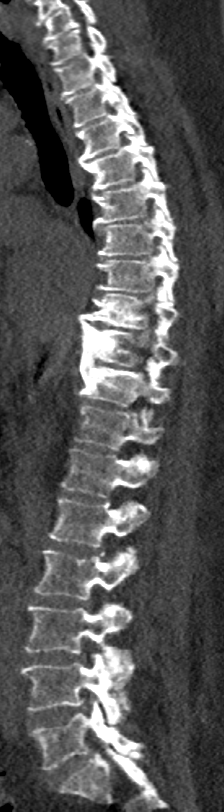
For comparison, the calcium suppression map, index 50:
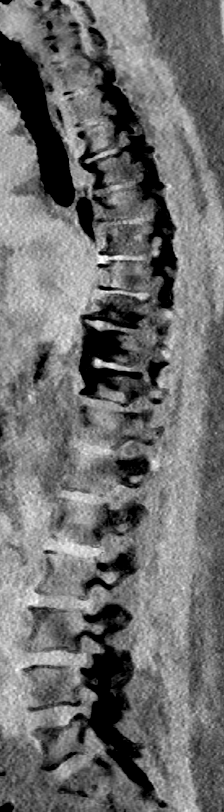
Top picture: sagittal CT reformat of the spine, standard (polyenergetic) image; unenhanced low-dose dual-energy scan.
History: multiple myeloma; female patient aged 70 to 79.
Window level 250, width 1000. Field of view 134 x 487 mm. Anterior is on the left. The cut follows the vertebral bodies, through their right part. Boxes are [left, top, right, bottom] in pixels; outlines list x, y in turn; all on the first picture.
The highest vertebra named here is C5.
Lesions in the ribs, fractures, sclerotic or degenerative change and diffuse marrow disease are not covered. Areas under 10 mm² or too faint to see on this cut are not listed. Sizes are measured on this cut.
Vertebrae in view: C5 to L5.
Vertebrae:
C5: [33, 0, 63, 24]
C6: [43, 0, 95, 41]
C7: [45, 26, 105, 64]
T1: [54, 48, 115, 95]
T2: [66, 74, 134, 127]
T3: [75, 104, 146, 160]
T4: [80, 136, 162, 189]
T5: [92, 171, 172, 224]
T6: [98, 209, 177, 260]
T7: [98, 247, 178, 304]
T8: [79, 287, 177, 337]
T9: [79, 327, 177, 380]
T10: [80, 361, 169, 417]
T11: [75, 406, 162, 449]
T12: [62, 449, 157, 496]
L1: [49, 499, 148, 546]
L2: [35, 549, 136, 599]
L3: [25, 605, 132, 667]
L4: [22, 654, 131, 724]
L5: [31, 702, 141, 769]
Spine lesions on this image:
Focal osteolytic lesion, 9 mm, at [54, 16, 62, 30]. 8 mm focal osteolytic lesion, at [90, 95, 99, 107]. Focal osteolytic lesion, 11 mm, at [89, 126, 105, 140]. 9 mm focal osteolytic lesion, at [111, 198, 124, 208]. Focal osteolytic lesion, 5 mm, at [134, 234, 141, 241]. 8 mm focal osteolytic lesion, at [117, 355, 129, 361]. Focal osteolytic lesion, 8 mm, at [105, 422, 116, 430]. 12 mm focal osteolytic lesion, at [68, 580, 83, 595]. 14 mm focal osteolytic lesion, at [66, 614, 87, 634]. 10 mm focal osteolytic lesion, at [59, 731, 66, 746].
Summary: ten focal osteolytic lesions. Largest: 14 mm.